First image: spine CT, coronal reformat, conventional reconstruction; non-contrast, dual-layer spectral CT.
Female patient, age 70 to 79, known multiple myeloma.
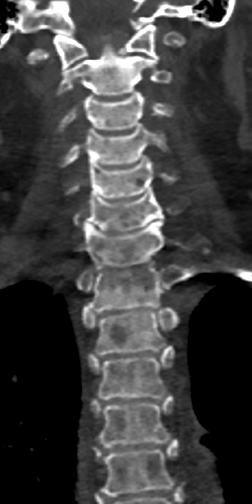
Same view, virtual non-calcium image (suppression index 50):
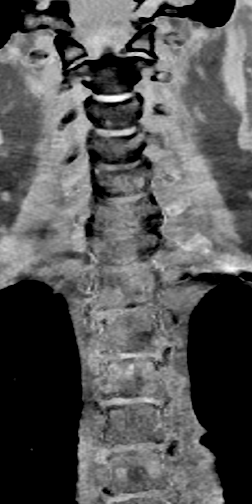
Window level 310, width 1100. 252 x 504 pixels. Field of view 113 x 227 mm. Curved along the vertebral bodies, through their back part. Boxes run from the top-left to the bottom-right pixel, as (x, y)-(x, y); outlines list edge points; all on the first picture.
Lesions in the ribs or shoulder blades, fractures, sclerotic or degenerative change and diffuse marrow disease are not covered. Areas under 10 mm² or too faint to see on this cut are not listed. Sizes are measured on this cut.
Levels shown: C1 to T6.
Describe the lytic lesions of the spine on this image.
- Focal lytic lesion, 4 mm, at (136, 178)-(144, 186).
- Focal lytic lesion, 10 mm, at (112, 325)-(126, 344).
- Focal lytic lesion, 12 mm, at (110, 363)-(133, 378).
- Focal lytic lesion, 5 mm, at (116, 421)-(124, 430).
- Focal lytic lesion, 8 mm, at (116, 467)-(126, 483).
- Focal lytic lesion, 8 mm, at (147, 460)-(159, 477).